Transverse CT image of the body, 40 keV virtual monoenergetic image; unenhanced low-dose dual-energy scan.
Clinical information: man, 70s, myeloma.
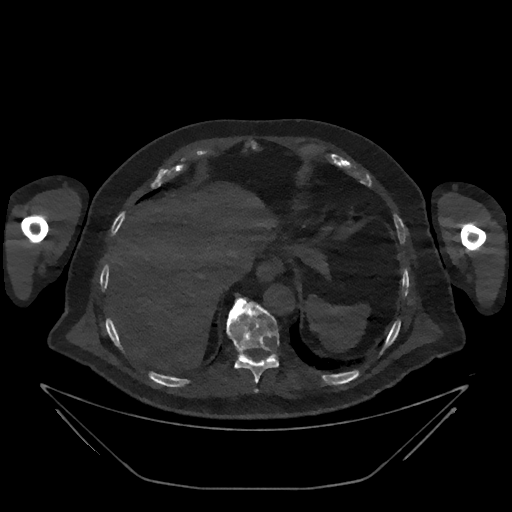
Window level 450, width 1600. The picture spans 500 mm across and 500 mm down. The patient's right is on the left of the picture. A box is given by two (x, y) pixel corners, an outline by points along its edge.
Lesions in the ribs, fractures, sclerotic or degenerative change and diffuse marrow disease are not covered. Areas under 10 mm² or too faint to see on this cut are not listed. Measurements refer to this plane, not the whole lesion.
The slice lies in the thoracic spine.
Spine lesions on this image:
16 by 14 mm focal lytic lesion, in 2 parts (size of the first), (263, 336)-(276, 349) and (267, 323)-(273, 327).
Total: one focal lytic lesion.